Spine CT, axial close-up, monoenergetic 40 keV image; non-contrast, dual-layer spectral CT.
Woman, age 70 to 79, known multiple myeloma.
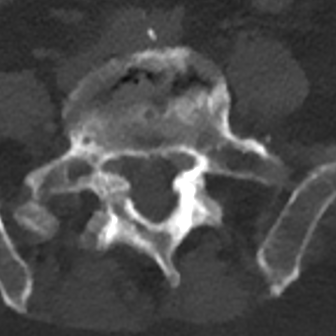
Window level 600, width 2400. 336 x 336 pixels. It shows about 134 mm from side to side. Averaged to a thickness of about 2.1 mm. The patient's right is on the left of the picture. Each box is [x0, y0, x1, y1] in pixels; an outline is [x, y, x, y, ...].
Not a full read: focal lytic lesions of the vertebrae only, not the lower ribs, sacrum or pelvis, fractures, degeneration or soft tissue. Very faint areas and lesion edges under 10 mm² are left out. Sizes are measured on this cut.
Region: lumbar spine.
The slice cuts parts of L4 and L5.
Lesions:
Focal osteolytic lesion, 11 by 5 mm, in 2 parts (size of the first), [147, 136, 173, 147] and [134, 135, 144, 145]. 19 by 9 mm focal osteolytic lesion, at [220, 147, 265, 172].
Total: two focal osteolytic lesions. The largest measures 19 by 9 mm.